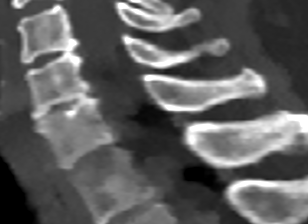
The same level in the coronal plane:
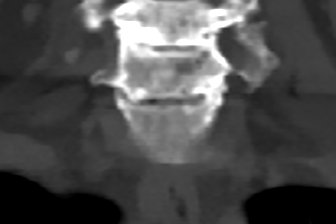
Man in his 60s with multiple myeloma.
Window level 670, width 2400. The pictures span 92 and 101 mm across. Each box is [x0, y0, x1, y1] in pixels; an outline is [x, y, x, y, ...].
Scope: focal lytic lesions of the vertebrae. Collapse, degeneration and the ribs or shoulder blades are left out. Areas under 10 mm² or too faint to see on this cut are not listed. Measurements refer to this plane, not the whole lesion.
Spine CT, one level in sagittal and coronal reformats, 40 keV virtual monoenergetic image; non-contrast, dual-layer spectral CT.
The pictures show the cervical and thoracic spine.
The pictures are centered on C7. Also in view: C4, C5, C6, T1 and T2.
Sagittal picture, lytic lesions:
No focal lytic lesion is marked on this image.
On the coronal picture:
0.5 x 0.3 cm lytic lesion, at [176, 63, 191, 72].